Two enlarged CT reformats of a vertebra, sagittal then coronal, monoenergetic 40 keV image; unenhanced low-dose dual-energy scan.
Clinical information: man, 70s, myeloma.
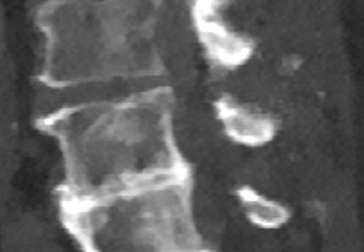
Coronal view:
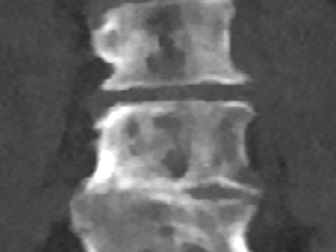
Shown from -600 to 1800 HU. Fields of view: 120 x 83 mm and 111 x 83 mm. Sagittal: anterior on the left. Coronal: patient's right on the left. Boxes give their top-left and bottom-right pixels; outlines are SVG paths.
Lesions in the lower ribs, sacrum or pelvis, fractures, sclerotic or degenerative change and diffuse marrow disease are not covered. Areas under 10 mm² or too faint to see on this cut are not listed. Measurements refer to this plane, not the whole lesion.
Lumbar spine.
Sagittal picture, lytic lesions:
Osteolytic lesion, 7 mm, at x1=72 y1=112 x2=88 y2=131.
Osteolytic lesion, 9 mm, at x1=87 y1=165 x2=112 y2=185.
Osteolytic lesion, 21 mm, at x1=134 y1=108 x2=162 y2=170.
Osteolytic lesion, partly visible, at x1=95 y1=209 x2=131 y2=251.
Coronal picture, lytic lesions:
- Osteolytic lesion, 21 mm, outline M165 116L178 118L181 123L179 138L187 144L190 151V158L186 161L187 169L181 176H172V172L162 161L167 152L176 147L173 136L163 128L157 127L153 121L156 117Z.
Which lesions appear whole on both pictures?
The lesion at x1=134 y1=108 x2=162 y2=170 (sagittal) is the one at x1=153 y1=116 x2=190 y2=176 (coronal): 9 mm front to back, 12 mm side to side, 21 mm tall.